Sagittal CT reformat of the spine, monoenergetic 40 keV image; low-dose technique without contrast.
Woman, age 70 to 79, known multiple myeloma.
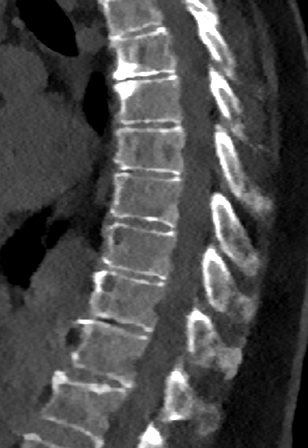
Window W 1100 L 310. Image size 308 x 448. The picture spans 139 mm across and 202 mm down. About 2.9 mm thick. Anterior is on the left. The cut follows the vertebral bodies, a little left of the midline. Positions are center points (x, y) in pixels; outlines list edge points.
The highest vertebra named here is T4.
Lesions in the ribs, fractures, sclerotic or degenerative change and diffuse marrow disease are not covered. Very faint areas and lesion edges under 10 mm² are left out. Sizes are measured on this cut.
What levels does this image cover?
Vertebrae in view: T4 to L1.
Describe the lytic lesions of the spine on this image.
Focal lytic lesion, 8 x 5 mm, at center (143, 54).
Focal lytic lesion, 6 x 4 mm, at center (167, 154).
Focal lytic lesion, 8 x 4 mm, at center (117, 235).
Focal lytic lesion, 8 x 5 mm, at center (108, 282).